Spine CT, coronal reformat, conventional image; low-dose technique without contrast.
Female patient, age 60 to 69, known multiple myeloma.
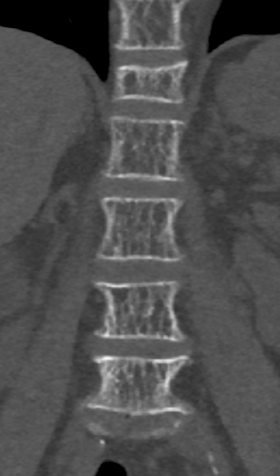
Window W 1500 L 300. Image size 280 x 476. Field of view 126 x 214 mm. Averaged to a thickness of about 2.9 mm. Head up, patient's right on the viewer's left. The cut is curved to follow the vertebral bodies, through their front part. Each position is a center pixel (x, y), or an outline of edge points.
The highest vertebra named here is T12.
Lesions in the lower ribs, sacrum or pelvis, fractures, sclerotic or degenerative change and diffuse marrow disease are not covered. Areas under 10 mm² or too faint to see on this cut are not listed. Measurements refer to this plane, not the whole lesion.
Levels shown: T12 to L5.
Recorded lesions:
| Finding | Size | Location |
|---|---|---|
| focal osteolytic lesion | partly shown, attenuation near 0 HU | outline (154, 0) (167, 1) (171, 8) (169, 14) (171, 27) (167, 30) (169, 39) (162, 40) (159, 43) (149, 39) (146, 44) (142, 44) (135, 31) (136, 28) (144, 29) (146, 27) (133, 17) (137, 6) (132, 4) (142, 3) (144, 5) (143, 16) (148, 18) (150, 16) (150, 4) |
| focal osteolytic lesion | 9 x 5 mm | in 2 parts (size of the first), center (129, 82) and center (165, 79) |
| focal osteolytic lesion | 21 x 13 mm, attenuation near 0 HU | in 4 parts (size of the first), outline (133, 126) (138, 126) (142, 134) (139, 139) (133, 139) (131, 142) (135, 158) (145, 163) (151, 158) (151, 165) (146, 171) (132, 171) (122, 163) (124, 159) (122, 148) (133, 130), center (147, 142), center (166, 133) and center (161, 169) |
| focal osteolytic lesion | 30 x 22 mm, attenuation near 10 HU | in 3 parts (size of the first), outline (128, 203) (134, 204) (131, 215) (133, 226) (138, 225) (141, 221) (142, 210) (139, 206) (141, 203) (162, 203) (164, 205) (167, 214) (160, 225) (160, 230) (154, 236) (162, 250) (160, 255) (150, 253) (150, 232) (151, 227) (155, 223) (154, 210) (151, 206) (147, 211) (147, 227) (145, 229) (134, 231) (127, 237) (118, 229) (114, 229) (116, 227) (125, 231) (130, 230) (126, 225) (129, 218) (117, 212) (118, 204), center (132, 247) and center (116, 238) |
| focal osteolytic lesion | 22 x 9 mm, attenuation near -10 HU | in 4 parts (size of the first), outline (164, 287) (166, 287) (166, 290) (160, 299) (164, 307) (162, 313) (169, 320) (169, 325) (167, 327) (168, 334) (162, 334) (161, 330) (153, 331) (150, 322) (150, 316) (155, 309) (157, 296), center (119, 302), center (143, 293) and center (141, 307) |
| focal osteolytic lesion | 20 x 12 mm, attenuation near 0 HU | outline (147, 363) (150, 363) (154, 369) (143, 380) (143, 389) (147, 391) (149, 384) (151, 385) (151, 390) (145, 394) (140, 394) (139, 389) (133, 387) (127, 394) (121, 397) (120, 387) (122, 384) (133, 384) (133, 377) (135, 375) (133, 370) (135, 366) (138, 366) (142, 375) (145, 375) (146, 372) (144, 370) |